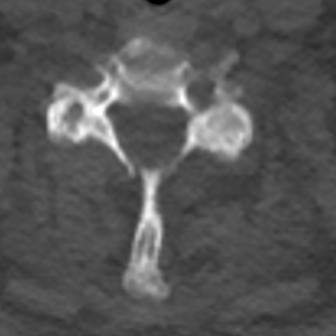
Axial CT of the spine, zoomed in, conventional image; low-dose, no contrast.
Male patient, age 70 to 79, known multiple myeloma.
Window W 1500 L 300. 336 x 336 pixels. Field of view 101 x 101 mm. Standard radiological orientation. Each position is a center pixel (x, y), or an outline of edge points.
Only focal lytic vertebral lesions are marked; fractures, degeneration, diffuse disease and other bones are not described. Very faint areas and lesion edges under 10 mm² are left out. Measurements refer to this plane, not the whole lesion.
Cervical spine.
The slice cuts parts of C5, C6 and C7.
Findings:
No lytic lesion was outlined on this cut.